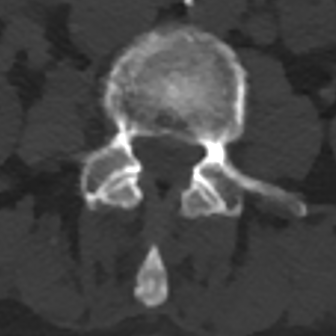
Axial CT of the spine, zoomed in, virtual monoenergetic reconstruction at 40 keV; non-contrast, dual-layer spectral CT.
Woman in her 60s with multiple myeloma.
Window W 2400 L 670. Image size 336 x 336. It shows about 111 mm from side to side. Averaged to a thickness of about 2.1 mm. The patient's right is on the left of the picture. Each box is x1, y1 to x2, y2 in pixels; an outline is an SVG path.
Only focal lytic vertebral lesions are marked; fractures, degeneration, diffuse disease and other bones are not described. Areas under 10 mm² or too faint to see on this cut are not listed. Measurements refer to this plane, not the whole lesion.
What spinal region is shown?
Lumbar spine.
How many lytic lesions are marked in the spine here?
Two lytic lesions.
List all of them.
9 x 4 mm lytic lesion, at x1=123 y1=101 x2=144 y2=120.
11 x 5 mm lytic lesion, outline M159 110H162L173 121L186 122L185 128L174 129L156 123Z.